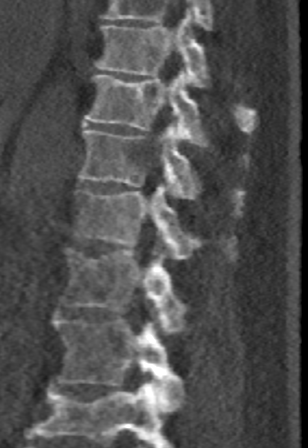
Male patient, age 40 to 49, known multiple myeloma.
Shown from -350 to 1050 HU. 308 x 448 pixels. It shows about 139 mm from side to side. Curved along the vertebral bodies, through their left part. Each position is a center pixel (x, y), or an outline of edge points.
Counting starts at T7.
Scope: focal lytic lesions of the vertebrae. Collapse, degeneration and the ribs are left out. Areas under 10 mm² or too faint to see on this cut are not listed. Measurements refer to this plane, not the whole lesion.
Sagittal reconstruction of a spine CT, conventional reconstruction; low-dose technique without contrast.
The image shows T7 to L2.
Recorded lesions:
Osteolytic lesion, partly visible, at center (141, 7); about 80 HU inside. 6 mm osteolytic lesion, at center (153, 53). Osteolytic lesion, 8 mm, at center (152, 90). Osteolytic lesion, 6 mm, at center (93, 169). Osteolytic lesion, 6 mm, at center (101, 141). 14 mm osteolytic lesion, at center (136, 152); about 70 HU inside. 8 mm osteolytic lesion, at center (81, 199). 7 mm osteolytic lesion, at center (98, 295). Osteolytic lesion, 7 mm, at center (93, 367). 7 mm osteolytic lesion, at center (76, 416).
In all, ten osteolytic lesions on this image.